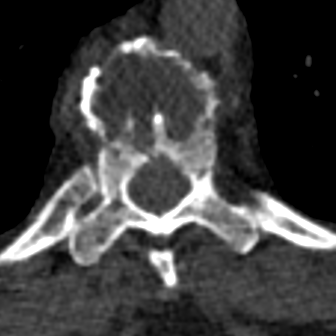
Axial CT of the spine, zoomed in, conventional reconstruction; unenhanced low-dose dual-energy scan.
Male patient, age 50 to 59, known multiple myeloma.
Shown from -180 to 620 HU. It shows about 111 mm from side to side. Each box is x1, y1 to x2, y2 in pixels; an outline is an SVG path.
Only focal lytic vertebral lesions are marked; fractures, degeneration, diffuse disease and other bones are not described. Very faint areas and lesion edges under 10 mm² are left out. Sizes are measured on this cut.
Thoracic spine.
Vertebra: x1=69 y1=36 x2=258 y2=265.
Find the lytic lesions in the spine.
36 x 32 mm osteolytic lesion, outline M121 53L170 59L201 92L203 109L184 140L167 137L170 120L156 106L151 111L149 147L139 150L134 145V119L128 114L121 134L108 140L105 123L93 110L101 87L97 80Z.